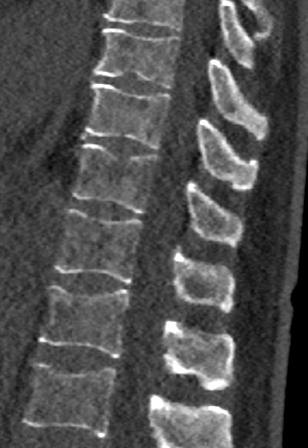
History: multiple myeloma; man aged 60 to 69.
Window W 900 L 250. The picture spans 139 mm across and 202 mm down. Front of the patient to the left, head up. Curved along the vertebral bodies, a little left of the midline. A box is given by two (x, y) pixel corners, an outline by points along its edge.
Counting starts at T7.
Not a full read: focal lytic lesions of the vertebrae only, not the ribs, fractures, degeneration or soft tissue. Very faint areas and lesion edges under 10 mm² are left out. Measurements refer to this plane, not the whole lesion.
Sagittal CT reformat of the spine, standard (polyenergetic) image; unenhanced low-dose dual-energy scan.
The image shows T7 to L2.
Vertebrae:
T7: (241, 0)-(271, 35); T8: (104, 0)-(253, 66); T9: (94, 29)-(266, 138); T10: (85, 84)-(257, 189); T11: (72, 144)-(243, 245); T12: (55, 209)-(234, 313); L1: (40, 285)-(234, 389); L2: (22, 363)-(232, 447)
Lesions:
- Focal lytic lesion, 0.6 x 0.5 cm, at (134, 2)-(144, 15).
- Focal lytic lesion, 0.7 x 0.4 cm, at (118, 37)-(133, 46).
- Focal lytic lesion, 0.5 x 0.4 cm, at (139, 100)-(147, 109).
- Focal lytic lesion, 1.1 x 0.8 cm, at (104, 161)-(125, 184).
- Focal lytic lesion, 1.2 x 0.7 cm, at (90, 231)-(110, 252).
- Focal lytic lesion, 0.8 x 0.6 cm, at (55, 304)-(69, 318).